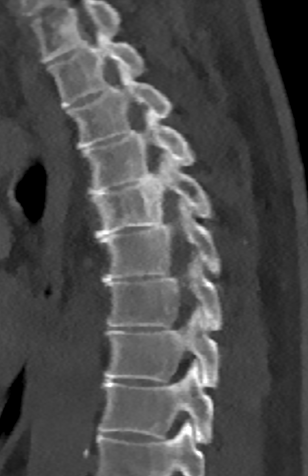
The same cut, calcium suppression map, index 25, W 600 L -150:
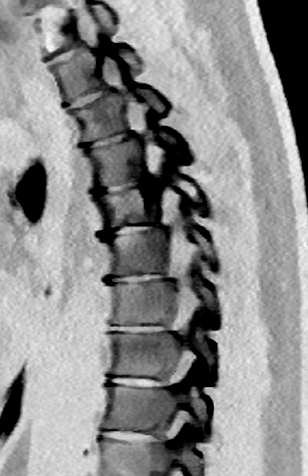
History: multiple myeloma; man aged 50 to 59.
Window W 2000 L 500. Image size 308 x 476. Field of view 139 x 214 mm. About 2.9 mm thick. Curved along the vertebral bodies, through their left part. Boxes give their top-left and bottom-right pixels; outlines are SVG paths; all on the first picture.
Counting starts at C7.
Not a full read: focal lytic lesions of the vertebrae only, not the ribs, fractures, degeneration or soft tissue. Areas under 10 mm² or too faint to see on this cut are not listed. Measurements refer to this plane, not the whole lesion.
First image: spine CT, sagittal reformat, virtual monoenergetic reconstruction at 40 keV; low-dose technique without contrast.
Vertebrae in view: C7 to T10.
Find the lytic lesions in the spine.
[{"label": "focal osteolytic lesion", "size": "8 x 4 mm", "location": "x1=181 y1=182 x2=195 y2=195"}]